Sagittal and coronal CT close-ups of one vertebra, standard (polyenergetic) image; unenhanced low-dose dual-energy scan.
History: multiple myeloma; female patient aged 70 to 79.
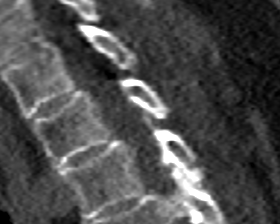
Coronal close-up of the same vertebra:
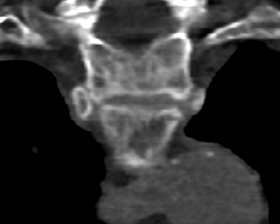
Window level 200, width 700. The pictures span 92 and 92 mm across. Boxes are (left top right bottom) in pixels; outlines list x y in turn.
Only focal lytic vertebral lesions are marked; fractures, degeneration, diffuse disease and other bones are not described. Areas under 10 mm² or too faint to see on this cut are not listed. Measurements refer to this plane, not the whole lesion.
The pictures show the cervical and thoracic spine.
Centered on T2. Also in view: C7, T1, T3 and T4.
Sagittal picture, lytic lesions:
[{"label": "focal lytic lesion", "size": "6 x 4 mm", "location": "(17 84 30 99)"},
{"label": "focal lytic lesion", "size": "12 x 5 mm", "location": "(43 122 64 153)", "density": "about 30 HU inside"},
{"label": "focal lytic lesion", "size": "9 x 6 mm", "location": "(79 170 99 196)"}]
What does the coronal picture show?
[{"label": "focal lytic lesion", "size": "4 x 3 mm", "location": "(93 77 104 87)"},
{"label": "focal lytic lesion", "size": "13 x 8 mm", "location": "(130 119 164 151)", "density": "about 30 HU inside"}]
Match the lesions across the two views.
The lesion at (43 122 64 153) (sagittal) is the one at (130 119 164 151) (coronal): 7 mm front to back, 11 mm side to side, 11 mm tall.